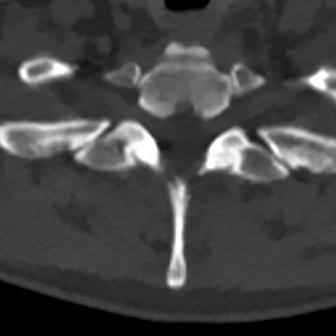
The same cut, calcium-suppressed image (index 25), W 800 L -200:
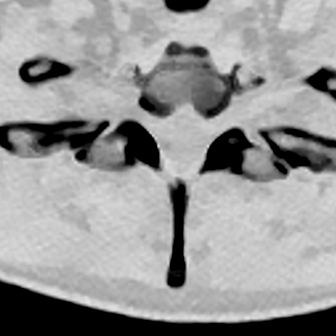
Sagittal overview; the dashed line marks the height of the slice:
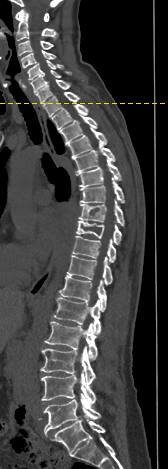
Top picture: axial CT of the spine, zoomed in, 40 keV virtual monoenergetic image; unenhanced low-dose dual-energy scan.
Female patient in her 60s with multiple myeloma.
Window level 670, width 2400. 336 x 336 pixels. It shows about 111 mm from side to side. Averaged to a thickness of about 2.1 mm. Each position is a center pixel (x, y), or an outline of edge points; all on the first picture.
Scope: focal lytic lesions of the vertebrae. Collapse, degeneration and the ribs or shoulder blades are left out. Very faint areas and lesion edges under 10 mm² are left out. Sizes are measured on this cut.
Levels in the slice: C7, T1 and T2.
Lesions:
No lytic lesion was outlined on this cut.